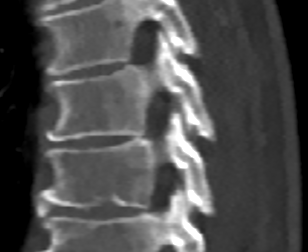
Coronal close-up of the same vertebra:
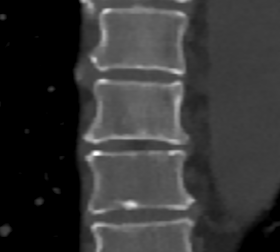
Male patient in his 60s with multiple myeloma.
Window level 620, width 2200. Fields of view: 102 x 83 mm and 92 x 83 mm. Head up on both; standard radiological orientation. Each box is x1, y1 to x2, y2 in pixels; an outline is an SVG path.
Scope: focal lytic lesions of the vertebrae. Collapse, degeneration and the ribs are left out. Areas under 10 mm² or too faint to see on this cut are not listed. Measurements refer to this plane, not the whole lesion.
Sagittal and coronal CT close-ups of one vertebra, monoenergetic 40 keV image; non-contrast, dual-layer spectral CT.
Thoracic spine.
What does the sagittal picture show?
Lytic lesion, 14 by 8 mm, outline M89 105H100L106 111L105 127H97L93 123L95 116L88 111L82 112L84 119L78 124L80 127H88L87 131L67 124L70 118L77 117L80 113L73 110L75 108H87Z.
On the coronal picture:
Lytic lesion, 12 by 8 mm, outline M114 108L124 109L121 123L132 130L131 133H118L103 127V112Z.
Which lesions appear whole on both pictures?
The lesion at x1=67 y1=105 x2=106 y2=131 (sagittal) is the one at x1=102 y1=108 x2=132 y2=133 (coronal): 13 mm front to back, 10 mm side to side, 9 mm tall.